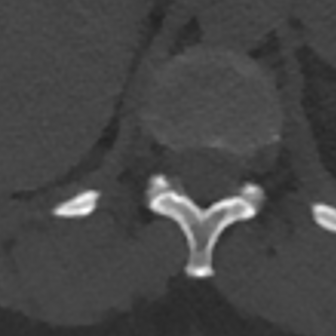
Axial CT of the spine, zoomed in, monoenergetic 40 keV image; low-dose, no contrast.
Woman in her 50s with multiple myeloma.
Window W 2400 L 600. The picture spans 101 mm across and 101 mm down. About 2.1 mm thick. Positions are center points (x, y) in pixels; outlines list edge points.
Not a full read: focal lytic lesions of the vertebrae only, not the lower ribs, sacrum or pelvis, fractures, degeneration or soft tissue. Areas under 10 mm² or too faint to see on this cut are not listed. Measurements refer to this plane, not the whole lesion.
Region: thoracic and lumbar spine.
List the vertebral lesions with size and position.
No lytic lesion was outlined on this cut.